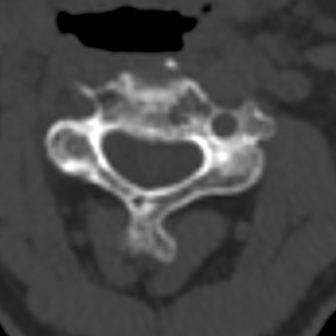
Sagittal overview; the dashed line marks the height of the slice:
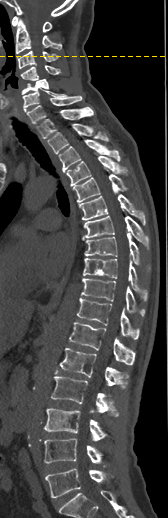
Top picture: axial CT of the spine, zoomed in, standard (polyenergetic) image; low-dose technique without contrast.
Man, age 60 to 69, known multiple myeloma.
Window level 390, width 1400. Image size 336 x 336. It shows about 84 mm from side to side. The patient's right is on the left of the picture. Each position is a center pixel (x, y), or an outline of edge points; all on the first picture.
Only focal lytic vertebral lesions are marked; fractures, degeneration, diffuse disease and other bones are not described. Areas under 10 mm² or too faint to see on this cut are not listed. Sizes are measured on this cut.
This is C3.
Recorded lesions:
| Label | Size on this cut | Position |
|---|---|---|
| focal lytic lesion | 10 x 6 mm | outline (189, 94) (195, 95) (209, 111) (183, 112) (179, 122) (173, 123) (169, 114) |